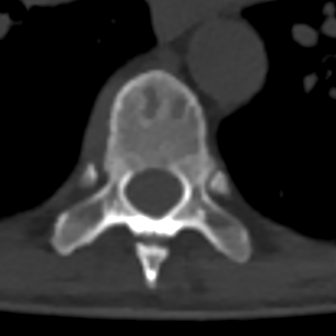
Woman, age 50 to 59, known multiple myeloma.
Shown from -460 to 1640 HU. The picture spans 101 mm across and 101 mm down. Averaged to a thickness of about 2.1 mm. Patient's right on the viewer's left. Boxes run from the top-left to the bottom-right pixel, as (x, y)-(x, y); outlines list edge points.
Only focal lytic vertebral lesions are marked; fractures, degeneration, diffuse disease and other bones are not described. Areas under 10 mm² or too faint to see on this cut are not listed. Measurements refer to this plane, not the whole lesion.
Transverse CT image centered on the spine, 40 keV virtual monoenergetic image; unenhanced low-dose dual-energy scan.
Thoracic spine.
The slice cuts parts of T8 and T9.
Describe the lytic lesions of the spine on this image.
Lytic lesion, 9 by 4 mm, at (144, 87)-(158, 118). 6 by 3 mm lytic lesion, at (172, 99)-(184, 118).
Total: two lytic lesions. Largest: 9 by 4 mm.